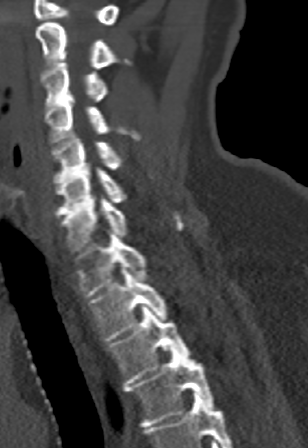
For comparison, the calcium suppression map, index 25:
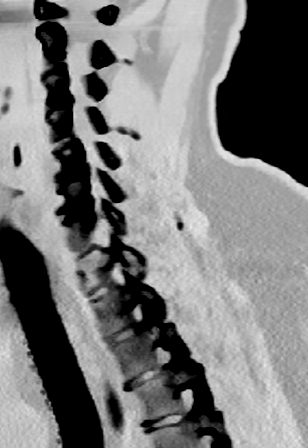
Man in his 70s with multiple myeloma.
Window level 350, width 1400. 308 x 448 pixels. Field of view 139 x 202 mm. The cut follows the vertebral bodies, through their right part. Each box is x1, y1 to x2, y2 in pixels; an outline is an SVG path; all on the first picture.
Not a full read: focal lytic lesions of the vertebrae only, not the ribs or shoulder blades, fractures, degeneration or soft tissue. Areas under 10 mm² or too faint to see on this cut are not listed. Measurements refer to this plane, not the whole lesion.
Top picture: sagittal CT reformat of the spine, conventional reconstruction; low-dose, no contrast.
The image shows C1 to T5.
Levels:
C1: x1=34 y1=0 x2=117 y2=25; C2: x1=36 y1=23 x2=113 y2=68; C3: x1=40 y1=63 x2=107 y2=107; C4: x1=45 y1=95 x2=107 y2=140; C5: x1=53 y1=137 x2=120 y2=182; C6: x1=56 y1=168 x2=124 y2=215; C7: x1=62 y1=200 x2=180 y2=251; T1: x1=75 y1=234 x2=146 y2=295; T2: x1=89 y1=269 x2=167 y2=339; T3: x1=108 y1=307 x2=191 y2=385; T4: x1=125 y1=351 x2=213 y2=426; T5: x1=147 y1=394 x2=232 y2=447
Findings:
[{"label": "lytic lesion", "size": "0.4 x 0.3 cm", "location": "x1=152 y1=379 x2=161 y2=385"}]